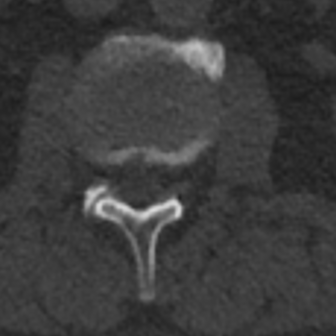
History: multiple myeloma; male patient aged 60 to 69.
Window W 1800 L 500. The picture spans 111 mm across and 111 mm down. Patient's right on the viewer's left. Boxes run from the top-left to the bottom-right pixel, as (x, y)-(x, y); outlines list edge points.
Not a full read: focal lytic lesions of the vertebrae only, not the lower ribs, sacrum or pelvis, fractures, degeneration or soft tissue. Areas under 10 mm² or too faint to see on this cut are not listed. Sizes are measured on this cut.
Axial CT of the spine, zoomed in, conventional reconstruction; low-dose technique without contrast.
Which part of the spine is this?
Lumbar spine.
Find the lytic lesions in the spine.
No lytic lesion is recorded on this cut.